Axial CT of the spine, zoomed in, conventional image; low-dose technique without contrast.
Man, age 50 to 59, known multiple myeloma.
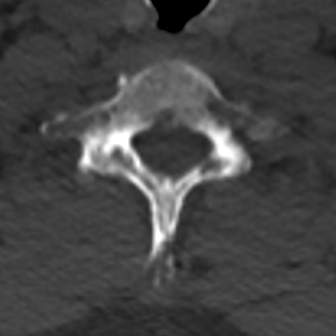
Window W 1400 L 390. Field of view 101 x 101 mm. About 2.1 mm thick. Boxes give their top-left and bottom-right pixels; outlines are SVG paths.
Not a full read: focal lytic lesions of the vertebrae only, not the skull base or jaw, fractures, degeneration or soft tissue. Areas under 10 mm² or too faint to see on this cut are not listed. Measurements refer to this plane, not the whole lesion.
Cervical spine.
This is C7.
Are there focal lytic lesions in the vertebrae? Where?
12 by 7 mm lytic lesion, outline M165 111L171 112L173 127L185 124L189 132L151 133L150 129L156 125L157 118Z. 9 by 6 mm lytic lesion, outline M210 95L233 109L228 120L219 123L205 106Z.
In all, two lytic lesions on this image. Largest: 12 by 7 mm.